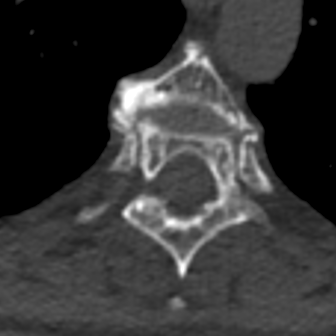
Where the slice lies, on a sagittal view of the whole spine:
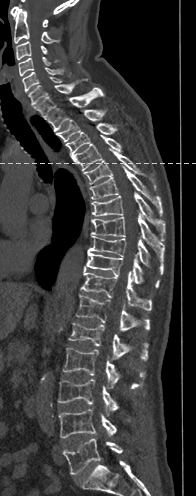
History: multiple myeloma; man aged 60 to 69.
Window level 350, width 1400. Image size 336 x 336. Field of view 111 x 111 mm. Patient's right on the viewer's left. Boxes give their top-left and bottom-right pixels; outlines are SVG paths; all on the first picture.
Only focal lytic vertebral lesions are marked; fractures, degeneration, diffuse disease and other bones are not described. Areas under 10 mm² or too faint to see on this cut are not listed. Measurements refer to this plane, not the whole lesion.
First image: transverse CT image centered on the spine, conventional image; unenhanced low-dose dual-energy scan.
Levels in the slice: T4 and T5.
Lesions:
| Label | Size on this cut | Position |
|---|---|---|
| lytic lesion | 6 x 4 mm | x1=202 y1=75 x2=215 y2=91 |